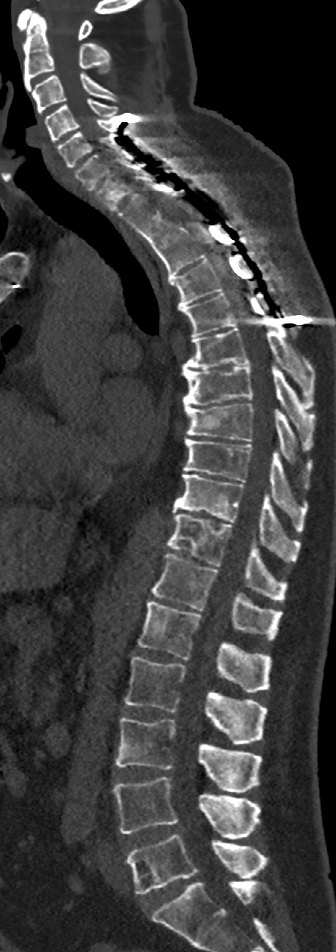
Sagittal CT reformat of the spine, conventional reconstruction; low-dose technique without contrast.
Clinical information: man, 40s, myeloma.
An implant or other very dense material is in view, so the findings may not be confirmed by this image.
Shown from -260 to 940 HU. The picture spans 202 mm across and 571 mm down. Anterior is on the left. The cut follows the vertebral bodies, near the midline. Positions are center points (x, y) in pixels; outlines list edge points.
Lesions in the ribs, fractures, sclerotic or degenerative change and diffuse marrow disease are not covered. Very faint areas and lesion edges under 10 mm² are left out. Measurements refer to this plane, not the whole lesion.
The image shows C1 to L5.
Recorded lesions:
Osteolytic lesion, 5 x 3 mm, at center (80, 143). 8 x 5 mm osteolytic lesion, at center (209, 308). 8 x 5 mm osteolytic lesion, at center (184, 543). 11 x 5 mm osteolytic lesion, at center (189, 532). 12 x 6 mm osteolytic lesion, at center (174, 629). Osteolytic lesion, 9 x 7 mm, seen as 2 separate areas, of which the first was measured, center (143, 867) and center (146, 881).
Summary: six osteolytic lesions.